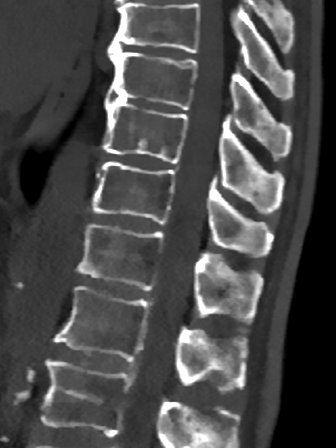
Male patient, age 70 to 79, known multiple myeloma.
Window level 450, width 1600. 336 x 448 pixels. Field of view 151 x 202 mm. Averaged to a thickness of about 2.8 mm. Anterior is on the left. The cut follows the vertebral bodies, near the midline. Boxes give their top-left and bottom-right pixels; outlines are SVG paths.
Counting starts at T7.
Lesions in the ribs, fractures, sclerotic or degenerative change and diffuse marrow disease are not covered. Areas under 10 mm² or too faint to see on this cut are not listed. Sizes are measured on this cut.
Spine CT, sagittal reformat, virtual monoenergetic reconstruction at 40 keV; non-contrast, dual-layer spectral CT.
Levels shown: T7 to L2.
Recorded lesions:
16 x 7 mm lytic lesion, at x1=114 y1=108 x2=128 y2=142. Lytic lesion, 10 x 8 mm, at x1=92 y1=229 x2=109 y2=249.
In all, two lytic lesions on this image. The largest measures 16 x 7 mm.